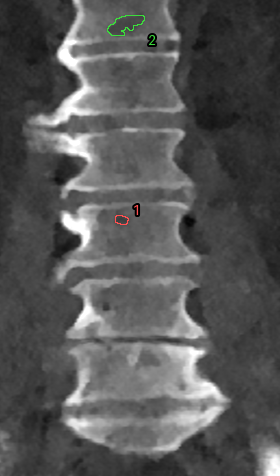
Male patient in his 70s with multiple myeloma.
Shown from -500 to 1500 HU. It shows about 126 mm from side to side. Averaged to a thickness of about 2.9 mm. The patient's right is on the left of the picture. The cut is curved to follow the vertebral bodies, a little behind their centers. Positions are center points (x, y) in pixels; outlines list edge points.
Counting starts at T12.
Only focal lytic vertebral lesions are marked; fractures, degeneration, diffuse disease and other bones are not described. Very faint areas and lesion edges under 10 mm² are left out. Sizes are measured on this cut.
Coronal CT reformat of the spine, monoenergetic 40 keV image; low-dose technique without contrast.
Vertebrae in view: T12 to L5.
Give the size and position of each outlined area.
1. 5 mm osteolytic lesion, at center (121, 219).
2. 17 mm osteolytic lesion, at center (125, 25).